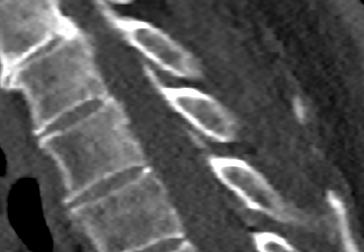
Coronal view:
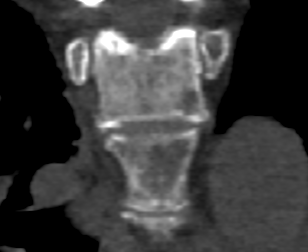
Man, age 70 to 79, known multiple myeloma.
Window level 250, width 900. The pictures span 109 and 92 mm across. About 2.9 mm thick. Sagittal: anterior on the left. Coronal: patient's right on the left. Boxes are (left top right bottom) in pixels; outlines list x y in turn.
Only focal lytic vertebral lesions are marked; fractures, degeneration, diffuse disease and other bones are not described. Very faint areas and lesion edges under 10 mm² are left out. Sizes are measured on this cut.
Spine CT, one level in sagittal and coronal reformats, conventional reconstruction; low-dose technique without contrast.
Region: thoracic spine.
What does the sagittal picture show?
- Focal osteolytic lesion, 6 mm, at (42 66 54 85).
- Focal osteolytic lesion, 12 mm, at (56 134 84 175).
- Focal osteolytic lesion, partly visible, at (107 236 125 251).
- Focal osteolytic lesion, 6 mm, at (130 216 148 227).
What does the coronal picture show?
- Focal osteolytic lesion, 5 mm, at (183 91 195 107).
- Focal osteolytic lesion, 14 mm, at (147 140 185 182).
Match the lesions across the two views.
Sagittal (42 66 54 85) matches coronal (183 91 195 107); AP 4 mm, transverse 4 mm, craniocaudal 6 mm.
The lesion at (56 134 84 175) (sagittal) is the one at (147 140 185 182) (coronal): 8 mm front to back, 12 mm side to side, 13 mm tall.